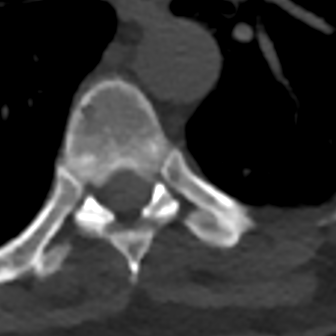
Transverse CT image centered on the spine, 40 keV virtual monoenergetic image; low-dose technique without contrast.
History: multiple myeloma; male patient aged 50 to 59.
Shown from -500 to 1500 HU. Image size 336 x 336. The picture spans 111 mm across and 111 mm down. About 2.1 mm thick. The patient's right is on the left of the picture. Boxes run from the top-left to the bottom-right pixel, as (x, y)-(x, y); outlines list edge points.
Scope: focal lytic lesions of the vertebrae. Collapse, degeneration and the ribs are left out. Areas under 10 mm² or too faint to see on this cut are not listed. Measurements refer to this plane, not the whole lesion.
The slice lies in the thoracic spine.
The slice cuts parts of T6 and T7.
Lesions:
- Focal osteolytic lesion, 0.6 x 0.4 cm, at (82, 105)-(95, 121).